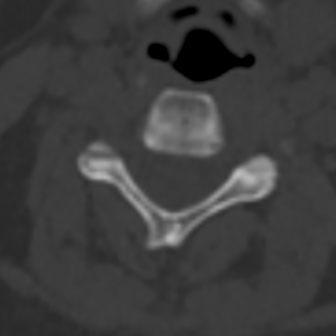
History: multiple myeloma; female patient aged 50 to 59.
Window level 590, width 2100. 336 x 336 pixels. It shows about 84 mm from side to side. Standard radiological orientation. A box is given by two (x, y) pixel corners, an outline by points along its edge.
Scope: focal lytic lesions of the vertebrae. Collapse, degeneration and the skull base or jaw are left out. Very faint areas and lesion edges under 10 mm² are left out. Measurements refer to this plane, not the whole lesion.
Spine CT, axial close-up, standard (polyenergetic) image; non-contrast, dual-layer spectral CT.
Region: cervical spine.
The vertebra's cross-section is at (78, 88)-(276, 248).
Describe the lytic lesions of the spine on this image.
No lytic lesion was outlined on this cut.